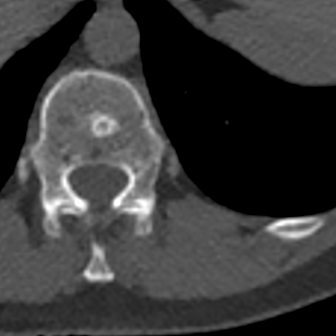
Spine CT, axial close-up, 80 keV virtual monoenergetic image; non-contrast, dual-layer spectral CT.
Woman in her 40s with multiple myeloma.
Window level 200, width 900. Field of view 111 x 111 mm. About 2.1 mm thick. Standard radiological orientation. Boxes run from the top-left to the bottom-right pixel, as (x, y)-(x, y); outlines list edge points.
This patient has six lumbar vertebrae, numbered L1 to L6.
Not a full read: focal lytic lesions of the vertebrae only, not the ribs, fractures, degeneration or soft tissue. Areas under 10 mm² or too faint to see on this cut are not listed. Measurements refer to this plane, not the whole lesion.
Region: thoracic spine.
Vertebra: (31, 69)-(163, 237).
Lesions:
- 0.5 x 0.3 cm focal osteolytic lesion, at (58, 116)-(71, 124).